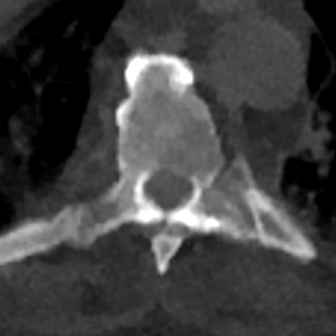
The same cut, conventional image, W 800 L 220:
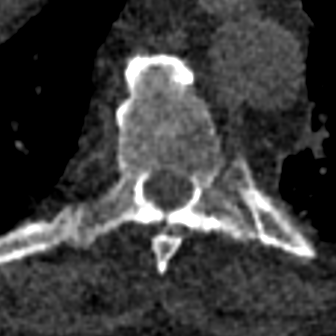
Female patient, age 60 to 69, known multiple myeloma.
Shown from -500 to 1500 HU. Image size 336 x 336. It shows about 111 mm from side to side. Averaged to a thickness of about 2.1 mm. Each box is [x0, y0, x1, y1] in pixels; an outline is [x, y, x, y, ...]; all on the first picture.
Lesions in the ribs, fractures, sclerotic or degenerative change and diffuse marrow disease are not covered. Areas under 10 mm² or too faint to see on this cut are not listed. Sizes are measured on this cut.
First image: transverse CT image centered on the spine, virtual monoenergetic reconstruction at 40 keV; unenhanced low-dose dual-energy scan.
Thoracic spine.
Recorded lesions:
No lytic lesion is recorded on this cut.